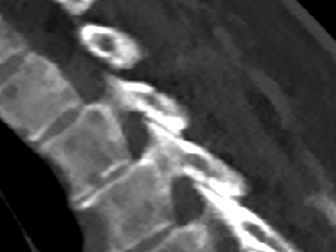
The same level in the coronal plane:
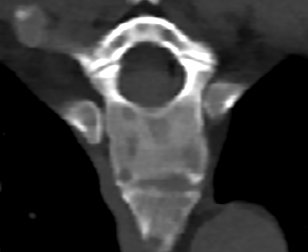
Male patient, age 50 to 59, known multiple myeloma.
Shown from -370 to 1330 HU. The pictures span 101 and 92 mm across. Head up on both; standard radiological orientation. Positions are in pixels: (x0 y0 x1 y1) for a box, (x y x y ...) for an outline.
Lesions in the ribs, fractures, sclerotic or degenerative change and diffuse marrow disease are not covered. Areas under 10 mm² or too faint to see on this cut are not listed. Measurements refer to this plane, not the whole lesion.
Sagittal and coronal CT close-ups of one vertebra, 40 keV virtual monoenergetic image; unenhanced low-dose dual-energy scan.
Thoracic spine.
The pictures are centered on T3. Neighbors in view: T1, T2, T4 and T5.
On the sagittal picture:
- Osteolytic lesion, 0.5 x 0.3 cm, at (86 111 101 122).
- Osteolytic lesion, 0.7 x 0.4 cm, at (90 153 111 166).
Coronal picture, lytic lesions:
Osteolytic lesion, 0.4 x 0.3 cm, at (123 108 135 118).
Osteolytic lesion, 0.5 x 0.3 cm, at (127 140 136 155).
Osteolytic lesion, 0.6 x 0.4 cm, at (185 148 197 168).
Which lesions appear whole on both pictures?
Sagittal (86 111 101 122) matches coronal (123 108 135 118).
Sagittal (90 153 111 166) matches coronal (127 140 136 155).